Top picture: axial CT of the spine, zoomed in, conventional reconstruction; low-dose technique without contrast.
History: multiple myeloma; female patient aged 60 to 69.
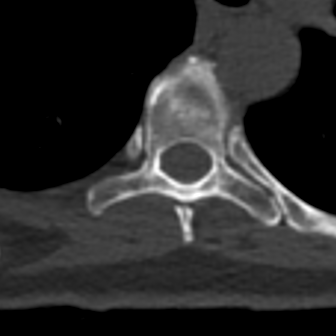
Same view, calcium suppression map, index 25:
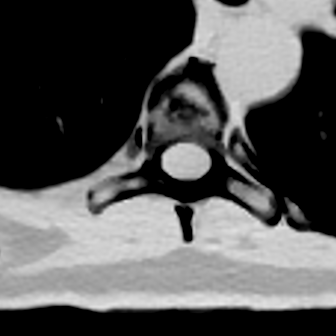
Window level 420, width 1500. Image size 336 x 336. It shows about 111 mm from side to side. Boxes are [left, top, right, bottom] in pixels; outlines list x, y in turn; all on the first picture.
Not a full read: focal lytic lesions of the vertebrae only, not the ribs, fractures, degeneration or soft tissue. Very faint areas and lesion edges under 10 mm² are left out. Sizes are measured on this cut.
The slice lies in the thoracic spine.
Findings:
No lytic lesion was outlined on this cut.